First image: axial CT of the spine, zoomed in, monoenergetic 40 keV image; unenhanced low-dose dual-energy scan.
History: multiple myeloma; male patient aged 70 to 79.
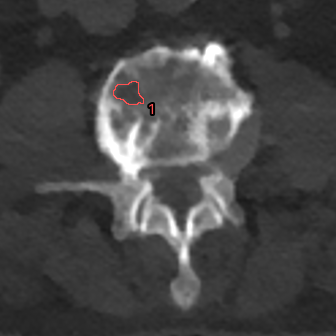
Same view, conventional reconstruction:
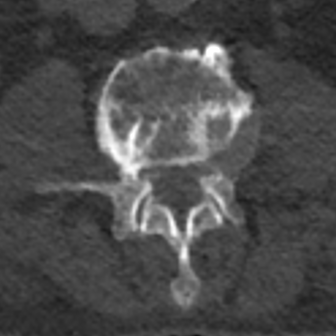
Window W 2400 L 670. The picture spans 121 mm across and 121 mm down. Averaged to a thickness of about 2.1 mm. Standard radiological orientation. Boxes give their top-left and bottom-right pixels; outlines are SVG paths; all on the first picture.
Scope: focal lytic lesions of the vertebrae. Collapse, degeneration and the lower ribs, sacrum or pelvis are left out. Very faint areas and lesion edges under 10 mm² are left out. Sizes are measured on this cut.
Region: lumbar spine.
Vertebra: x1=43 y1=43 x2=251 y2=238.
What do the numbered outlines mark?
1. Focal osteolytic lesion, 11 mm, outline M132 82L137 83V93L142 102L129 103L114 94L118 85H128Z.